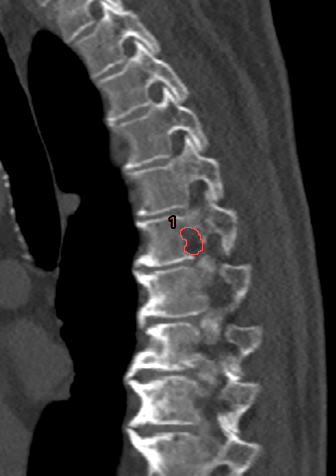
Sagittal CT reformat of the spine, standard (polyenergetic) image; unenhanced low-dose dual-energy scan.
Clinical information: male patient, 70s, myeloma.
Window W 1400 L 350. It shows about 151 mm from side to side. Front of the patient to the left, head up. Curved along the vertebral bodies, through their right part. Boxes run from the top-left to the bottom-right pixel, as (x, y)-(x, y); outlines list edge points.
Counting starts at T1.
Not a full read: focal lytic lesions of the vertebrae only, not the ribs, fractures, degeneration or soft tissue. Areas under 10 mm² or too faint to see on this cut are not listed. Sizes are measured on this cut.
Vertebrae in view: T1 to T10.
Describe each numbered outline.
1. Focal lytic lesion, 12 mm, at (181, 228)-(201, 253).